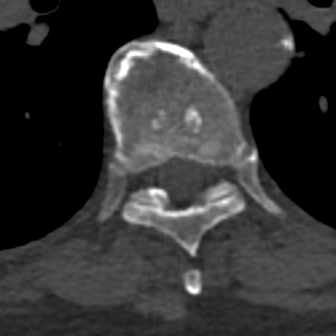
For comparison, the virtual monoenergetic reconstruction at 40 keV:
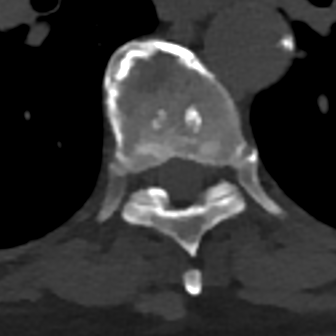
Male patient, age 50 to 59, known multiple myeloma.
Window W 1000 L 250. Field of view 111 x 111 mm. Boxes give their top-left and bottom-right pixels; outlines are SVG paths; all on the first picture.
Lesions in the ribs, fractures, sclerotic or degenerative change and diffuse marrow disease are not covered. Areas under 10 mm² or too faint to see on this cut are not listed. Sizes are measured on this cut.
Top picture: axial CT of the spine, zoomed in, standard (polyenergetic) image; low-dose technique without contrast.
The slice lies in the thoracic spine.
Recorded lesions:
[{"label": "focal lytic lesion", "size": "17 x 11 mm", "location": "x1=135 y1=51 x2=181 y2=92", "density": "mean about 60 HU"}]